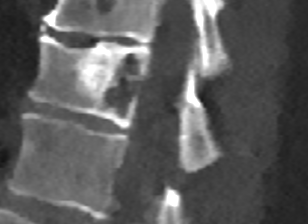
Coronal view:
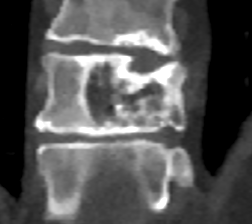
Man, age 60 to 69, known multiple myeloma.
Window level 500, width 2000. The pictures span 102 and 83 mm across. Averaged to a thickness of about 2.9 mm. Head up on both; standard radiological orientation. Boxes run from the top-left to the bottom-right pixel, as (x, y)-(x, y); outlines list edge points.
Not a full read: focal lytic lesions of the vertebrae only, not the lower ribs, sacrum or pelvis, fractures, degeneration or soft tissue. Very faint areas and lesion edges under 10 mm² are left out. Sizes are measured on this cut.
Spine CT, one level in sagittal and coronal reformats, monoenergetic 40 keV image; non-contrast, dual-layer spectral CT.
Thoracic and lumbar spine.
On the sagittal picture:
Partly shown focal osteolytic lesion, at (96, 0)-(110, 14).
21 mm focal osteolytic lesion, outline (129, 54) (137, 60) (137, 73) (128, 74) (125, 77) (133, 94) (125, 109) (125, 115) (121, 116) (116, 106) (108, 104) (105, 94) (120, 84) (117, 70) (123, 66).
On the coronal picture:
- 20 mm focal osteolytic lesion, in 2 parts (size of the first), (87, 65)-(119, 124) and (123, 85)-(159, 108).
- 5 mm focal osteolytic lesion, at (149, 181)-(160, 191).